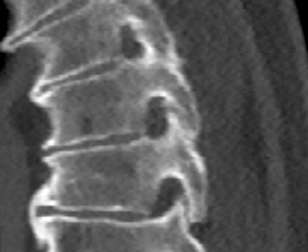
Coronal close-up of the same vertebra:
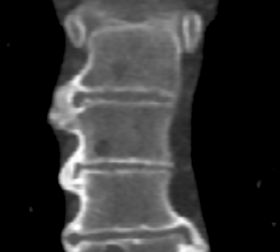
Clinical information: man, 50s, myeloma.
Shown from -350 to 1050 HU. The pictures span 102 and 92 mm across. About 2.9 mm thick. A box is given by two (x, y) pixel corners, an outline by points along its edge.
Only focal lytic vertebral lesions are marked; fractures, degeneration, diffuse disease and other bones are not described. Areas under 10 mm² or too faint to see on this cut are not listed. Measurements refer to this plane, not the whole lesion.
Two enlarged CT reformats of a vertebra, sagittal then coronal, conventional image; low-dose technique without contrast.
The pictures show the thoracic spine.
The pictures are centered on T5. Neighbors in view: T3, T4, T6 and T7.
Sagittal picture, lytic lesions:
[{"label": "focal lytic lesion", "size": "0.6 x 0.4 cm", "location": "(80, 118)-(91, 134)"},
{"label": "focal lytic lesion", "size": "partly visible", "location": "outline (73, 225) (77, 225) (82, 233) (88, 229) (91, 242) (84, 245) (80, 251) (63, 251) (60, 239) (65, 229)"}]
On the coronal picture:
[{"label": "focal lytic lesion", "size": "0.5 x 0.4 cm", "location": "(112, 64)-(124, 79)"},
{"label": "focal lytic lesion", "size": "0.6 x 0.5 cm", "location": "(94, 141)-(111, 156)"}]
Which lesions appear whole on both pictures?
Sagittal (80, 118)-(91, 134) matches coronal (94, 141)-(111, 156); AP 4 mm, transverse 6 mm, craniocaudal 5 mm.